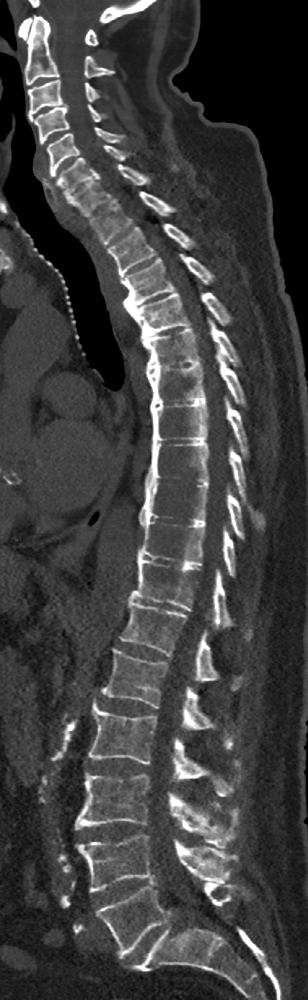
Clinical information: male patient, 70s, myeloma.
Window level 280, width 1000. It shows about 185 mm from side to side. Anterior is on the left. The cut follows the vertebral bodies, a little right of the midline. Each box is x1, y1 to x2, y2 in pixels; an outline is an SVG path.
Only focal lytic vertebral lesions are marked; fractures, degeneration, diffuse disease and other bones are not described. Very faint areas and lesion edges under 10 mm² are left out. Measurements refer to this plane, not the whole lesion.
Spine CT, sagittal reformat, conventional image; low-dose, no contrast.
Vertebrae in view: C1 to L5.
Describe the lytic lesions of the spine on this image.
8 x 5 mm focal osteolytic lesion, at x1=39 y1=56 x2=48 y2=69. Focal osteolytic lesion, 15 x 7 mm, in 2 parts (size of the first), x1=160 y1=350 x2=184 y2=362 and x1=164 y1=334 x2=181 y2=346. 21 x 14 mm focal osteolytic lesion, at x1=160 y1=375 x2=193 y2=399. 23 x 18 mm focal osteolytic lesion, outline M170 408H185L188 411L185 414L188 416L189 428L185 436H161L160 421L163 418L165 409Z. Focal osteolytic lesion, 29 x 20 mm, outline M161 447H189L190 457L186 459V462L189 467L195 469L198 476L194 479L180 478L178 476L161 479L158 472V456Z. 30 x 20 mm focal osteolytic lesion, outline M161 484L195 486L197 488L191 502L192 517L176 518L169 515H157L153 512L156 494Z. 26 x 19 mm focal osteolytic lesion, outline M154 524L172 526L184 530L188 538L185 541L181 556L169 557L155 554L148 550L150 545L148 541L150 538V526Z. Focal osteolytic lesion, 21 x 12 mm, at x1=145 y1=567 x2=178 y2=586. 9 x 6 mm focal osteolytic lesion, at x1=187 y1=572 x2=200 y2=581. Focal osteolytic lesion, 5 x 3 mm, at x1=108 y1=734 x2=114 y2=740. 20 x 16 mm focal osteolytic lesion, at x1=122 y1=901 x2=152 y2=931.
Total: eleven focal osteolytic lesions. The largest measures 30 x 20 mm.